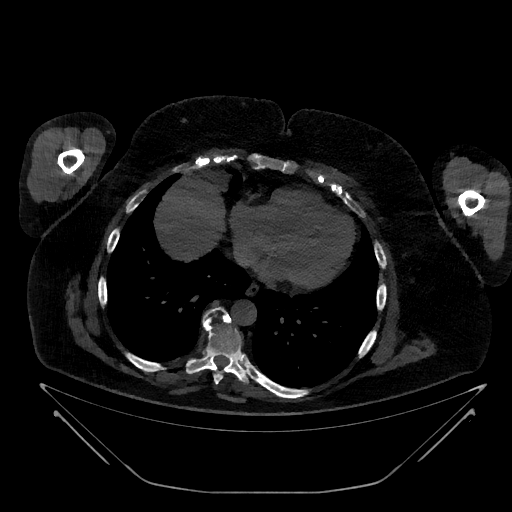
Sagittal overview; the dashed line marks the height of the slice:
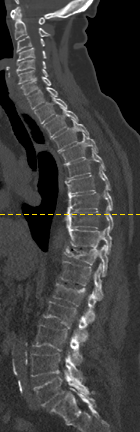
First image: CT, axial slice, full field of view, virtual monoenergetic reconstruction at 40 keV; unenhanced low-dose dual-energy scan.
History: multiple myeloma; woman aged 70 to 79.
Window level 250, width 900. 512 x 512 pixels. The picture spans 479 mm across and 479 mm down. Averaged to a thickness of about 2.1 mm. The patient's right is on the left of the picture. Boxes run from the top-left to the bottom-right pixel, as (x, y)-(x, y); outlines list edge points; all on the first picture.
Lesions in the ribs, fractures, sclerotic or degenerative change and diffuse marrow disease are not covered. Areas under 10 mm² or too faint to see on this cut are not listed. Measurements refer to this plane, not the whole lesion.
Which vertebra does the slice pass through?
Levels in the slice: T8 and T9.
The vertebra's cross-section is at (186, 308)-(248, 382).
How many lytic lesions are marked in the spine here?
One osteolytic lesion.
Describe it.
- Osteolytic lesion, 2.1 x 1.5 cm, at (208, 311)-(223, 331).